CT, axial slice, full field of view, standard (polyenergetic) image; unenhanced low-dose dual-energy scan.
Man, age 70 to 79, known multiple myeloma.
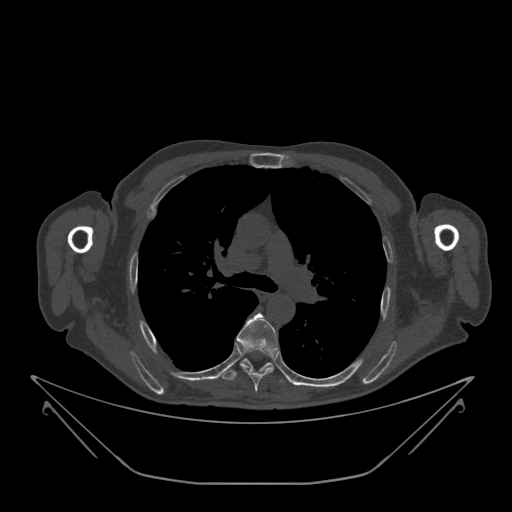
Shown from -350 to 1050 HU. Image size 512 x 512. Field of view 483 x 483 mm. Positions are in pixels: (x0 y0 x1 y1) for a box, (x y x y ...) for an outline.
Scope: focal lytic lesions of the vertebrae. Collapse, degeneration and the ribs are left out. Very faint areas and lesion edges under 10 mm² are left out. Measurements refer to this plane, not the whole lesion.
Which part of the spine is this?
Region: thoracic spine.
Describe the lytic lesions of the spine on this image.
No lytic lesion is recorded on this cut.